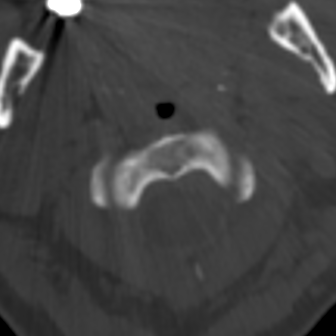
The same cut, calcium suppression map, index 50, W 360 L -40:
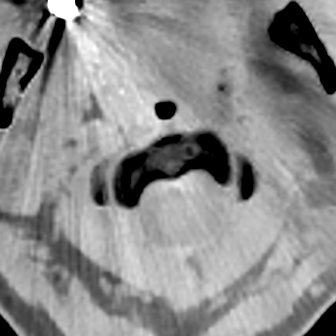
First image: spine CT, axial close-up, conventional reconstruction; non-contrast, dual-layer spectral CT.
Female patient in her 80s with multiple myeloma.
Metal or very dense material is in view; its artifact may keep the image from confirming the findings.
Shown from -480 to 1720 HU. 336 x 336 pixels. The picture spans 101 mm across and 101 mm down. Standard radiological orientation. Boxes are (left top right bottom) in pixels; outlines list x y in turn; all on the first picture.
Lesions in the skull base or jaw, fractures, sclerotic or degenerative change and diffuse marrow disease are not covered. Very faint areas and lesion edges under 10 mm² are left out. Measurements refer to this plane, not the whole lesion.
Levels in the slice: C1 and C2.
Vertebra: (115 131 229 208).
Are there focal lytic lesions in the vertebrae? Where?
No focal lytic lesion is marked on this image.